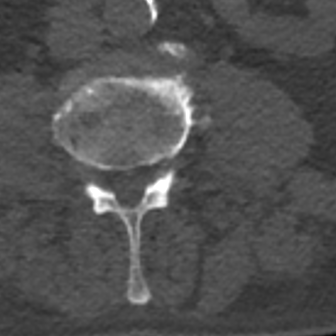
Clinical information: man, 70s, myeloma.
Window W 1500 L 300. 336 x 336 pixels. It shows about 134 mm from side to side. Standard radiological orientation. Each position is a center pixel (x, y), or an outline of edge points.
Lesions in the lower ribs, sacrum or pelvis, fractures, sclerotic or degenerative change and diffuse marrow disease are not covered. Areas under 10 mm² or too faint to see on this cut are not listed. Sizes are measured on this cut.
Axial CT slice, enlarged on the vertebra, standard (polyenergetic) image; unenhanced low-dose dual-energy scan.
Region: lumbar spine.
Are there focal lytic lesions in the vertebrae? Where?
No focal lytic lesion is marked on this image.